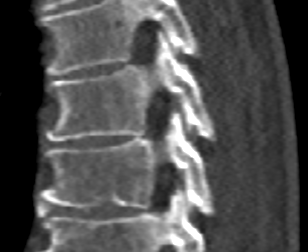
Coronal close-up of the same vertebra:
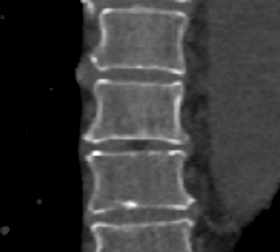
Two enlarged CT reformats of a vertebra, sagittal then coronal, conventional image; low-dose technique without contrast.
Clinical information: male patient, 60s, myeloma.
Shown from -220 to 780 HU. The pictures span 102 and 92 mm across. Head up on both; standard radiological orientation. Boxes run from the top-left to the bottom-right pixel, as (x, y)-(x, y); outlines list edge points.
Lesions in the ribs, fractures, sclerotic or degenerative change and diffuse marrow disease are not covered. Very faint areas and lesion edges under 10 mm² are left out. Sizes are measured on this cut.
Region: thoracic spine.
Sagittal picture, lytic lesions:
14 by 8 mm lytic lesion, outline (89, 105) (100, 105) (106, 111) (105, 127) (97, 127) (93, 123) (95, 116) (88, 111) (82, 112) (84, 119) (78, 124) (80, 127) (88, 127) (87, 131) (67, 124) (70, 118) (77, 117) (80, 113) (73, 110) (75, 108) (87, 108); attenuation near 110 HU.
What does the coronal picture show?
- 12 by 8 mm lytic lesion, outline (114, 108) (124, 109) (121, 123) (132, 130) (131, 133) (118, 133) (103, 127) (103, 112); attenuation near 120 HU.
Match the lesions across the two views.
The lesion at (67, 105)-(106, 131) (sagittal) is the one at (102, 108)-(132, 133) (coronal): 13 mm front to back, 10 mm side to side, 9 mm tall.